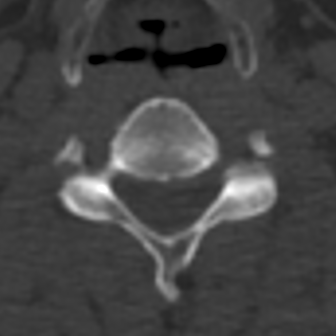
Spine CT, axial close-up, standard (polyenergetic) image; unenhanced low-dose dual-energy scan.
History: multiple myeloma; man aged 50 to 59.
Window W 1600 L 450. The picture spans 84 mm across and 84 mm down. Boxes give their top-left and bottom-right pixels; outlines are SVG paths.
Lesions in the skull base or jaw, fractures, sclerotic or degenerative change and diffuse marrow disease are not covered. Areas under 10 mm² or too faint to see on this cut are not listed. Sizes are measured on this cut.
Region: cervical spine.
Vertebra: x1=54 y1=99 x2=276 y2=301.
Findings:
No focal lytic lesion is marked on this image.